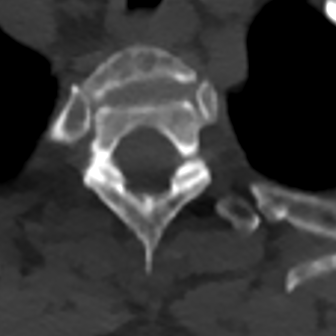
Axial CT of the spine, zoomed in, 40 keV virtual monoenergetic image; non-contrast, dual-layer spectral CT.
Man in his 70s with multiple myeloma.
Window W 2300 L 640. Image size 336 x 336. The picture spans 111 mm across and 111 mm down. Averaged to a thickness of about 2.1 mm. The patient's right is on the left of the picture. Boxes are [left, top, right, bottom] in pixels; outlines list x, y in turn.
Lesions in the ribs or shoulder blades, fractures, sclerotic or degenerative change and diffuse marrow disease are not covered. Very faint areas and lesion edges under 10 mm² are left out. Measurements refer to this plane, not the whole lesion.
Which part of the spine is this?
Region: thoracic spine.
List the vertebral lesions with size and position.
- Osteolytic lesion, 5 x 4 mm, at [140, 54, 151, 68].